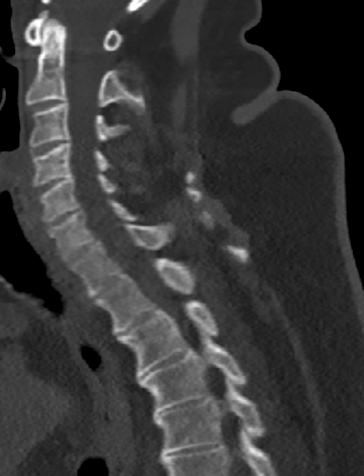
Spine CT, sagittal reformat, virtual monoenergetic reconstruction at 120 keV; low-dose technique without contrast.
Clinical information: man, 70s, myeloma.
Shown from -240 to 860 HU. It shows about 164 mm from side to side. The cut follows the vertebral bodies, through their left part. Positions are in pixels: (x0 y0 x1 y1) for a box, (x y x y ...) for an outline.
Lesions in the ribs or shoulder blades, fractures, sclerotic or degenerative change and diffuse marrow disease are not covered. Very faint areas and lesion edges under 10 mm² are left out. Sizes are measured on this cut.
The image shows C1 to T5.
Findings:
No lytic lesion was outlined on this cut.